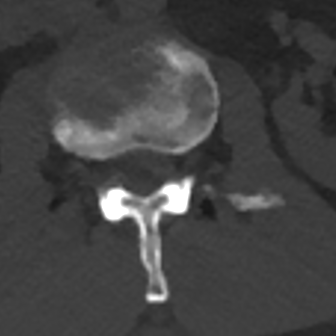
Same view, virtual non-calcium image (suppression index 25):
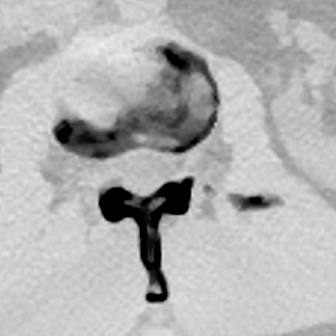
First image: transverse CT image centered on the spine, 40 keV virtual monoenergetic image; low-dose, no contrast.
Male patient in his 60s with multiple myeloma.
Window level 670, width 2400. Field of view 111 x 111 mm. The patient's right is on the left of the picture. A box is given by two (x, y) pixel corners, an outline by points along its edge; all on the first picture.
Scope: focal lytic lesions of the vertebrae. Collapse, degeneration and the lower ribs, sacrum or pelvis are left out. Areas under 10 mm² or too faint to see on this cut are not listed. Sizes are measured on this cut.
Region: lumbar spine.
The vertebra's cross-section is at (55, 49)-(278, 302).
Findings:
No focal lytic lesion is marked on this image.